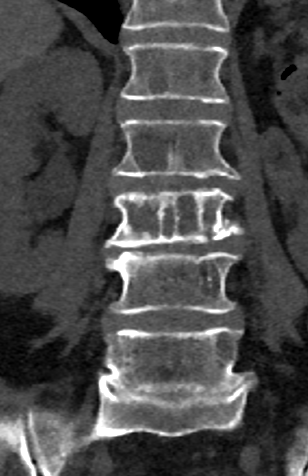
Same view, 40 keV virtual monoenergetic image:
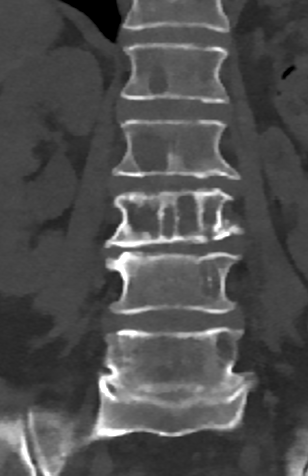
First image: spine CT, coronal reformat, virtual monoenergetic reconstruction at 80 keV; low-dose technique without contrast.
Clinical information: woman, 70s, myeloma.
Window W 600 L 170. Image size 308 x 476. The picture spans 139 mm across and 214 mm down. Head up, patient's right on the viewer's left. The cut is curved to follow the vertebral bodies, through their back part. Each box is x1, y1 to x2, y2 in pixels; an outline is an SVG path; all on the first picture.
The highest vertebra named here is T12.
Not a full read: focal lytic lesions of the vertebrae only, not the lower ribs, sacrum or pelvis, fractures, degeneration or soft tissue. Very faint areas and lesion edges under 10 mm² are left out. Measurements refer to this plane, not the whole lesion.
Levels shown: T12 to L5.
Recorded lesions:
Focal lytic lesion, 12 x 9 mm, at x1=149 y1=66 x2=168 y2=92. Focal lytic lesion, 21 x 17 mm, at x1=132 y1=132 x2=170 y2=171. Focal lytic lesion, 20 x 15 mm, seen as 3 separate areas, of which the first was measured, x1=164 y1=196 x2=196 y2=234, x1=127 y1=204 x2=157 y2=230 and x1=203 y1=198 x2=215 y2=223. Focal lytic lesion, 12 x 7 mm, at x1=216 y1=334 x2=233 y2=358.
Summary: four focal lytic lesions.